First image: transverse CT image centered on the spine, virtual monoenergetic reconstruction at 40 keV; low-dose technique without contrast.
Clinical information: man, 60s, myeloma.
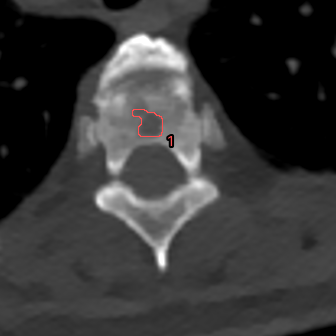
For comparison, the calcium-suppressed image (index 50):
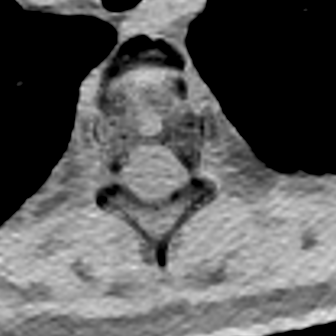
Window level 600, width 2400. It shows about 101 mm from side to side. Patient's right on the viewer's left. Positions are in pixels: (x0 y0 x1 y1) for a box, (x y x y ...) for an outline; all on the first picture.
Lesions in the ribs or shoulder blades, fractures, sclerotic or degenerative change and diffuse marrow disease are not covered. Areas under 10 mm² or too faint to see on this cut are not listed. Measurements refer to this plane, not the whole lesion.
Region: thoracic spine.
Levels in the slice: T3 and T4.
The vertebra's cross-section is at (93 80 216 268).
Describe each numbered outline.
1. Focal lytic lesion, 1.1 x 0.8 cm, at (133 110 161 135).